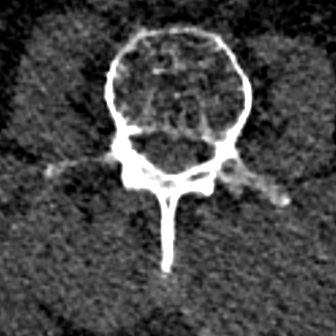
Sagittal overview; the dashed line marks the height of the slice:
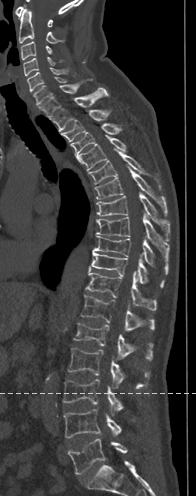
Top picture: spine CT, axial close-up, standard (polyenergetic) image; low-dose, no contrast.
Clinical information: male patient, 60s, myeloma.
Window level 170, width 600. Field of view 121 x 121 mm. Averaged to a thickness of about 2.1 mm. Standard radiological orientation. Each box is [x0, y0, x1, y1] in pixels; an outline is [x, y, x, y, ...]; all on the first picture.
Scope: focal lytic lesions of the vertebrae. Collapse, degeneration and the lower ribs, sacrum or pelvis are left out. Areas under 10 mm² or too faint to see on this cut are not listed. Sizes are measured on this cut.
Level: L3.
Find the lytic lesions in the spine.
[{"label": "focal lytic lesion", "size": "36 x 25 mm", "location": "seen as 3 separate areas, of which the first was measured, outline [127, 53, 138, 53, 146, 60, 155, 55, 167, 55, 171, 59, 167, 68, 156, 63, 150, 69, 152, 74, 187, 70, 190, 86, 184, 92, 174, 91, 171, 96, 175, 99, 181, 96, 196, 98, 198, 121, 195, 127, 186, 124, 183, 111, 175, 125, 170, 124, 165, 112, 158, 118, 153, 103, 163, 93, 154, 87, 139, 91, 141, 111, 136, 117, 129, 115, 126, 102, 115, 101, 115, 87, 129, 75, 129, 67, 123, 60], outline [216, 53, 225, 53, 228, 56, 226, 70, 236, 72, 242, 81, 237, 86, 242, 92, 242, 107, 232, 122, 220, 127, 211, 127, 206, 112, 214, 109, 220, 101, 216, 95, 205, 96, 200, 92, 197, 83, 207, 78] and [173, 34, 201, 61]"}]